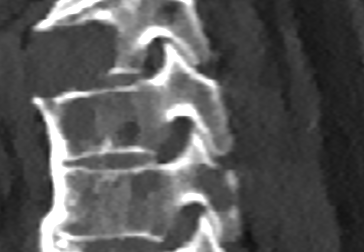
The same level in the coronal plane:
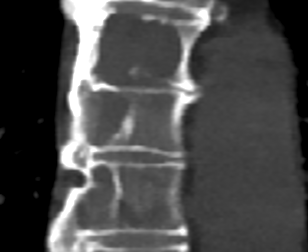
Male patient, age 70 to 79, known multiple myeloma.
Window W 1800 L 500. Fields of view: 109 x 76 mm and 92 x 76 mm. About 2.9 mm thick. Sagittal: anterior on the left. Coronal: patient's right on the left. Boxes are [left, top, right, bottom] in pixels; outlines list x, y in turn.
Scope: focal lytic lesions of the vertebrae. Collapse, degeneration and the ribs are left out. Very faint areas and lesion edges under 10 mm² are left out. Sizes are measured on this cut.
Two enlarged CT reformats of a vertebra, sagittal then coronal, 40 keV virtual monoenergetic image; low-dose technique without contrast.
The pictures show the thoracic spine.
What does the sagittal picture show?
- Lytic lesion, 27 by 18 mm, outline [93, 20, 112, 27, 117, 33, 114, 65, 106, 71, 109, 78, 85, 79, 80, 83, 42, 82, 39, 76, 46, 58, 39, 34, 85, 26].
- Lytic lesion, 18 by 9 mm, at [63, 98, 94, 154].
- Lytic lesion, 7 by 6 mm, at [118, 122, 140, 145].
- Lytic lesion, 10 by 6 mm, at [76, 178, 100, 209].
- Lytic lesion, 10 by 8 mm, at [131, 172, 159, 199].
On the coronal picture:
Lytic lesion, 28 by 17 mm, outline [113, 18, 140, 18, 175, 27, 180, 37, 180, 61, 173, 72, 151, 73, 137, 65, 125, 73, 96, 72, 100, 38].
Lytic lesion, 17 by 9 mm, at [93, 92, 128, 145].
Lytic lesion, 20 by 10 mm, at [77, 166, 115, 227].
Lytic lesion, 10 by 6 mm, outline [120, 200, 128, 202, 143, 222, 133, 226, 127, 219, 120, 220].
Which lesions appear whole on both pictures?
Sagittal [37, 20, 117, 83] matches coronal [95, 18, 180, 73]; AP 24 mm, transverse 26 mm, craniocaudal 19 mm.
The lesion at [63, 98, 94, 154] (sagittal) is the one at [93, 92, 128, 145] (coronal): 9 mm front to back, 11 mm side to side, 17 mm tall.
The lesion at [76, 178, 100, 209] (sagittal) is the one at [77, 166, 115, 227] (coronal): 7 mm front to back, 12 mm side to side, 18 mm tall.